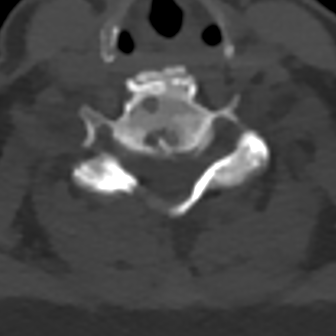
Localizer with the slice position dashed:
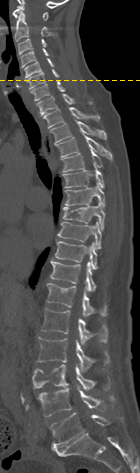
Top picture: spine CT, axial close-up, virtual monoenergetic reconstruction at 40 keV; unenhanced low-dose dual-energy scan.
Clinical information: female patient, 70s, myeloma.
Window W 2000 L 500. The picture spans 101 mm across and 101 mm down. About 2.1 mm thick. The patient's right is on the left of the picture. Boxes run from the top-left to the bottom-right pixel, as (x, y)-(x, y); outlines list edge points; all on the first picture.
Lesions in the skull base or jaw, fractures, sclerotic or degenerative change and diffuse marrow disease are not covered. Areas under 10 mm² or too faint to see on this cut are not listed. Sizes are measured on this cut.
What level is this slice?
Levels in the slice: C6 and C7.
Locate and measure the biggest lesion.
10 x 7 mm focal osteolytic lesion, outline (154, 128) (163, 128) (167, 133) (174, 134) (177, 142) (170, 145) (160, 137) (160, 151) (147, 143) (143, 144) (143, 138).
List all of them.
6 x 4 mm focal osteolytic lesion, at (140, 98)-(158, 112).
10 x 7 mm focal osteolytic lesion, outline (154, 128) (163, 128) (167, 133) (174, 134) (177, 142) (170, 145) (160, 137) (160, 151) (147, 143) (143, 144) (143, 138).